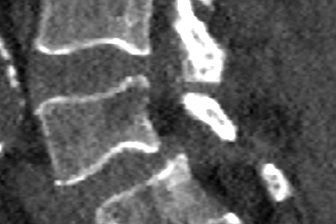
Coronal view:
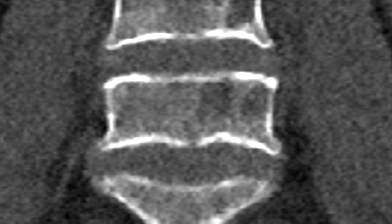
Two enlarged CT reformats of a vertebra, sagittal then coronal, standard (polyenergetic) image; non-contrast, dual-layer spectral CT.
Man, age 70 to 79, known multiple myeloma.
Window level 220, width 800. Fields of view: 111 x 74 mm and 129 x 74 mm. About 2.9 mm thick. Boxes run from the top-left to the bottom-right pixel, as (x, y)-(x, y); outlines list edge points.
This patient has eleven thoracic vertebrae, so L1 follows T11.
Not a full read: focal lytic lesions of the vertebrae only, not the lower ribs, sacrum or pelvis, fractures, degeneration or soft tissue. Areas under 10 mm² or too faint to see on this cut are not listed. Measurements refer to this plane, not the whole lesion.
The pictures show the lumbar spine.
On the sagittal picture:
Osteolytic lesion, 17 x 11 mm, at (105, 87)-(142, 128); mean about 60 HU.
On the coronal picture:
Osteolytic lesion, partly visible, at (225, 0)-(254, 27); mean about 50 HU. Osteolytic lesion, 15 x 11 mm, at (196, 82)-(233, 116); mean about 50 HU. Osteolytic lesion, 9 x 7 mm, at (243, 92)-(263, 114).
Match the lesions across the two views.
The lesion at (105, 87)-(142, 128) (sagittal) is the one at (196, 82)-(233, 116) (coronal): 12 mm front to back, 12 mm side to side, 14 mm tall.